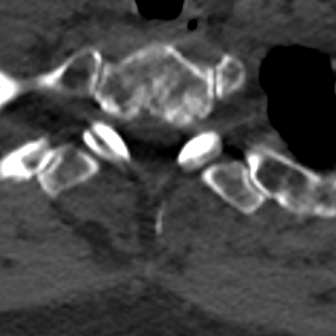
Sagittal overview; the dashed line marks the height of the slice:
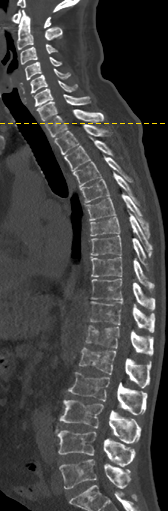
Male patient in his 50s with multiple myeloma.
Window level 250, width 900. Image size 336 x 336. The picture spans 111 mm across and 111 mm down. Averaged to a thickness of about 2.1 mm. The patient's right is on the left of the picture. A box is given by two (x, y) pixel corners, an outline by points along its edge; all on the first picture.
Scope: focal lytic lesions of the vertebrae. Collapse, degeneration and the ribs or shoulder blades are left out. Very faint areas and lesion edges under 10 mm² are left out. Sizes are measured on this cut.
First image: transverse CT image centered on the spine, standard (polyenergetic) image; unenhanced low-dose dual-energy scan.
Levels in the slice: T1 and T2.
Findings:
10 mm focal osteolytic lesion, outline (115, 76) (119, 77) (121, 85) (129, 91) (129, 98) (122, 105) (119, 105) (115, 98) (104, 90) (107, 81).
13 mm focal osteolytic lesion, in 3 parts (size of the first), outline (183, 72) (190, 73) (206, 84) (207, 89) (199, 94) (186, 91) (179, 97) (172, 97) (170, 94) (181, 79), (128, 63)-(149, 82) and (156, 57)-(175, 68).